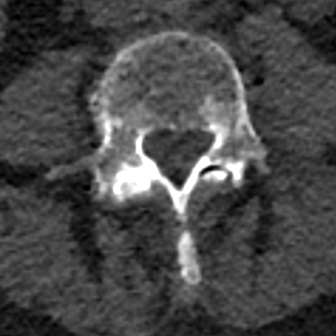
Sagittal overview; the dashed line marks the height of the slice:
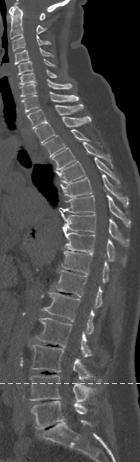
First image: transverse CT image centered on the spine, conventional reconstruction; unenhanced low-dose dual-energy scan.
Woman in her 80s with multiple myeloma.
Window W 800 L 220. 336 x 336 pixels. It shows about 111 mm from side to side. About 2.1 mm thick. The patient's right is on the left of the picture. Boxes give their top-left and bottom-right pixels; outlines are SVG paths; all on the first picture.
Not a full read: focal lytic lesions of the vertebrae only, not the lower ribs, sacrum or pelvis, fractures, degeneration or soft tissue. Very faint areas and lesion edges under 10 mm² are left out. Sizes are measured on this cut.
Levels in the slice: L3 and L4.
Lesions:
No lytic lesion is recorded on this cut.